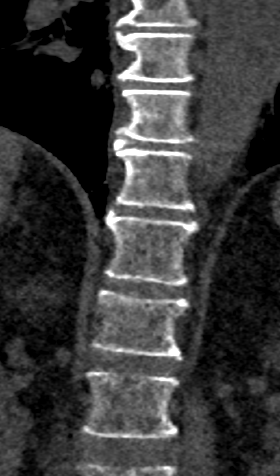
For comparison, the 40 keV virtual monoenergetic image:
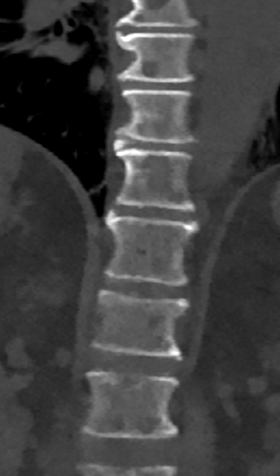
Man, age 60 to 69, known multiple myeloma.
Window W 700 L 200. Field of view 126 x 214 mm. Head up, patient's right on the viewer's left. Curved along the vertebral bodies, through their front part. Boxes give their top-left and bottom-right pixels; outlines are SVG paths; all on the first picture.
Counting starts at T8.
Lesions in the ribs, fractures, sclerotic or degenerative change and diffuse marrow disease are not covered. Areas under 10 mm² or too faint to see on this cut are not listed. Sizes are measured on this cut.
First image: spine CT, coronal reformat, conventional reconstruction; unenhanced low-dose dual-energy scan.
Levels shown: T8 to L3.
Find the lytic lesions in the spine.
Partly visible lytic lesion, at x1=148 y1=0 x2=168 y2=9. 9 mm lytic lesion, at x1=142 y1=61 x2=158 y2=76. 5 mm lytic lesion, at x1=136 y1=249 x2=146 y2=254. Lytic lesion, 8 mm, at x1=149 y1=315 x2=163 y2=329. 8 mm lytic lesion, at x1=108 y1=417 x2=124 y2=429. 10 mm lytic lesion, at x1=136 y1=420 x2=158 y2=433.
Summary: six lytic lesions.